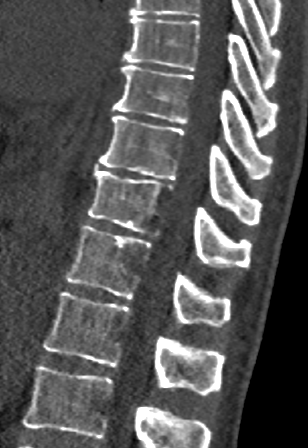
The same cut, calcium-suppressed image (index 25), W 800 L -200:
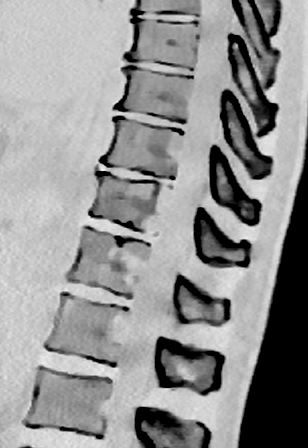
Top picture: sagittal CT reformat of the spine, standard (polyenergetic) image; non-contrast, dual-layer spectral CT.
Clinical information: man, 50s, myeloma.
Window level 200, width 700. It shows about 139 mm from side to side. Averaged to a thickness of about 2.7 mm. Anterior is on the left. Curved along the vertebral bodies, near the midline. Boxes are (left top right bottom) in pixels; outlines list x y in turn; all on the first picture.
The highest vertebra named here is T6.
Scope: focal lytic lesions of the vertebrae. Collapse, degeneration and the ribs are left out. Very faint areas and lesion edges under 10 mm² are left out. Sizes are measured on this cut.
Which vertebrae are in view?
Levels shown: T6 to L2.
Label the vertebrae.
T6: (258 0 280 34)
T7: (131 0 280 87)
T8: (124 18 276 135)
T9: (114 65 272 180)
T10: (100 116 260 224)
T11: (88 172 251 266)
T12: (66 226 229 326)
L1: (44 292 223 394)
L2: (23 367 209 447)
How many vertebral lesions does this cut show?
Three lytic lesions.
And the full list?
Lytic lesion, 0.4 x 0.4 cm, at (166 146 175 154).
Lytic lesion, 1.0 x 0.7 cm, at (143 216 159 234).
Lytic lesion, 1.5 x 1.1 cm, at (120 253 145 282).